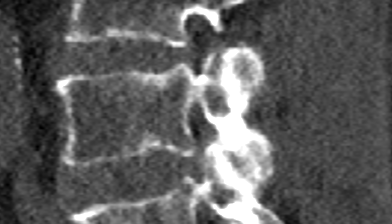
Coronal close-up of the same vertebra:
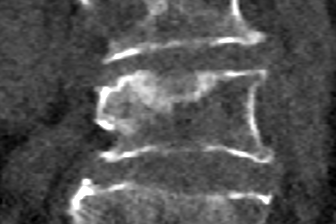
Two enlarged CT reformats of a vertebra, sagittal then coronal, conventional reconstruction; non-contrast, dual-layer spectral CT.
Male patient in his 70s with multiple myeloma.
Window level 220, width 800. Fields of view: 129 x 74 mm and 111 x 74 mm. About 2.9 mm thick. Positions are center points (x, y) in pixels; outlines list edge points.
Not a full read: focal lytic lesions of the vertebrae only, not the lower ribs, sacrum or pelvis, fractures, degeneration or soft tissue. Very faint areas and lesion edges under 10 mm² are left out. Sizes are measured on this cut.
The pictures show the lumbar spine.
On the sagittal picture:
26 x 17 mm focal lytic lesion, in 2 parts (size of the first), outline (81, 82) (96, 86) (102, 102) (114, 102) (118, 120) (124, 125) (118, 149) (109, 155) (100, 153) (82, 158) (75, 155) (77, 130) (72, 115) (72, 95) and center (163, 110). Partly shown focal lytic lesion, at center (152, 213).
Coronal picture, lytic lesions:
Partly shown focal lytic lesion, at center (121, 18). Focal lytic lesion, partly shown, at center (216, 5). Focal lytic lesion, 34 x 21 mm, outline (237, 79) (246, 86) (247, 93) (241, 98) (244, 122) (229, 131) (229, 136) (235, 140) (232, 145) (225, 145) (213, 136) (194, 134) (180, 146) (172, 147) (156, 135) (157, 117) (168, 116) (175, 103) (197, 102) (219, 81). Focal lytic lesion, partly shown, at center (114, 214). Partly shown focal lytic lesion, at center (250, 212).